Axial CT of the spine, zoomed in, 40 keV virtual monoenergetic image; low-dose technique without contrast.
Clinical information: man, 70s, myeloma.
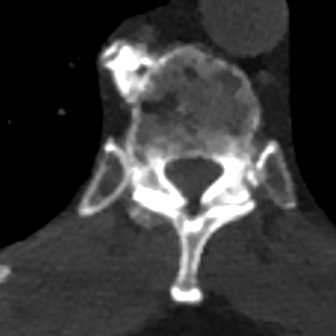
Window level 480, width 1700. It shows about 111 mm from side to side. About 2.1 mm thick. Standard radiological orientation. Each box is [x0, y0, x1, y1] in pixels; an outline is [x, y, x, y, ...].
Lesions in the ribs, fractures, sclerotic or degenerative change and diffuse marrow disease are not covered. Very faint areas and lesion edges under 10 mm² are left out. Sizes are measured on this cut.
The slice lies in the thoracic spine.
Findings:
- Focal osteolytic lesion, 21 x 10 mm, outline [168, 92, 174, 94, 176, 98, 177, 105, 174, 111, 182, 113, 190, 111, 198, 120, 188, 122, 188, 125, 196, 130, 195, 134, 188, 133, 181, 123, 175, 122, 172, 111, 163, 122, 160, 122, 154, 114, 141, 109, 144, 101, 158, 101].
- Focal osteolytic lesion, 9 x 6 mm, seen as 2 separate areas, of which the first was measured, [216, 70, 241, 93] and [183, 67, 196, 80].